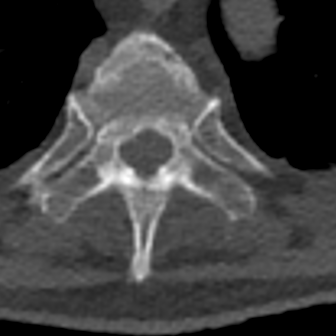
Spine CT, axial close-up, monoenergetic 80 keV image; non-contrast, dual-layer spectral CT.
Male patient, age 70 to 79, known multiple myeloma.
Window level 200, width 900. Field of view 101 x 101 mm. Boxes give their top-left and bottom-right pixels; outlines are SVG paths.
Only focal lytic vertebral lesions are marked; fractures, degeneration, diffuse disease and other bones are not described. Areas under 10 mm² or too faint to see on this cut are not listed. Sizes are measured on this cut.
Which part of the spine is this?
Thoracic spine.
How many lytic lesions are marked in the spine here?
No lytic lesion is recorded on this cut.